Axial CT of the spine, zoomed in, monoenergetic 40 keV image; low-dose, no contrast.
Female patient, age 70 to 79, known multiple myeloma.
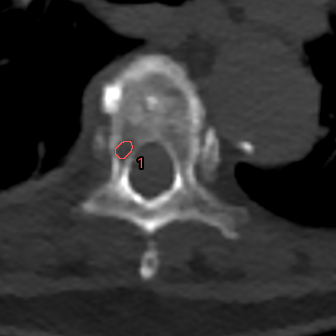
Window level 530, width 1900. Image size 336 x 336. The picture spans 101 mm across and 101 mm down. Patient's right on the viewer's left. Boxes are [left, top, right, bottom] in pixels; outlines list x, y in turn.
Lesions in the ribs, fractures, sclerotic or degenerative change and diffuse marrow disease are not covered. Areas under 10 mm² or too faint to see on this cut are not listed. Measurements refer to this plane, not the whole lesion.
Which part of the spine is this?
The slice lies in the thoracic spine.
The vertebra's cross-section is at [83, 71, 243, 235].
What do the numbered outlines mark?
1. 5 by 3 mm osteolytic lesion, at [116, 142, 131, 157].